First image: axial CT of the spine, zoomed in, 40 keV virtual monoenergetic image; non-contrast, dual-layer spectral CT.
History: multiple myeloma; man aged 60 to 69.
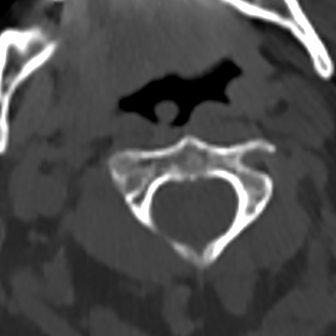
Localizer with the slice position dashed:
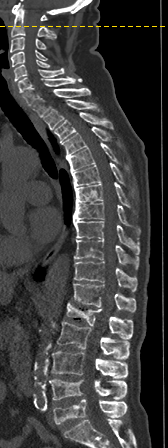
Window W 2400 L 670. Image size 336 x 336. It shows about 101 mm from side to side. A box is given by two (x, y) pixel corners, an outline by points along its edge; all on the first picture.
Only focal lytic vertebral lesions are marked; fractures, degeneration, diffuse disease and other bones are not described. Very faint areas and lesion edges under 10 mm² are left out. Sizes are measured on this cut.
The slice passes through C2.
Vertebra: (109, 135)-(274, 265).
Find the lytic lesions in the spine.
10 x 4 mm focal osteolytic lesion, at (158, 155)-(186, 175).
Summary: one focal osteolytic lesion.